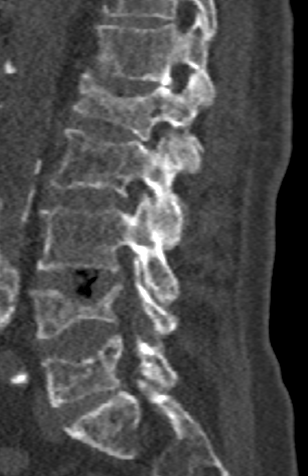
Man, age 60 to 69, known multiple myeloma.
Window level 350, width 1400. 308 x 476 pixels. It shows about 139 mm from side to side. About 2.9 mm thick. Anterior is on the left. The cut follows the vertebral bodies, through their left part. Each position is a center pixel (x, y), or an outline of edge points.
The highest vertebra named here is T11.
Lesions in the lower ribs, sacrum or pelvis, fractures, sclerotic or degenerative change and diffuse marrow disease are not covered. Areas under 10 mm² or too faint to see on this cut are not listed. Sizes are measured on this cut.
Sagittal reconstruction of a spine CT, conventional image; low-dose, no contrast.
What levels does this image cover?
The image shows T11 to L5.
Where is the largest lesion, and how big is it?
Focal osteolytic lesion, 25 x 14 mm, outline (56, 214) (82, 214) (92, 218) (101, 217) (99, 221) (101, 241) (94, 245) (90, 245) (87, 241) (82, 244) (74, 244) (68, 238) (62, 238) (59, 244) (52, 239) (52, 228) (54, 226) (52, 217).
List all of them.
Focal osteolytic lesion, 25 x 14 mm, outline (56, 214) (82, 214) (92, 218) (101, 217) (99, 221) (101, 241) (94, 245) (90, 245) (87, 241) (82, 244) (74, 244) (68, 238) (62, 238) (59, 244) (52, 239) (52, 228) (54, 226) (52, 217).
Focal osteolytic lesion, 4 x 4 mm, at center (58, 304).
Focal osteolytic lesion, 14 x 9 mm, at center (69, 373).